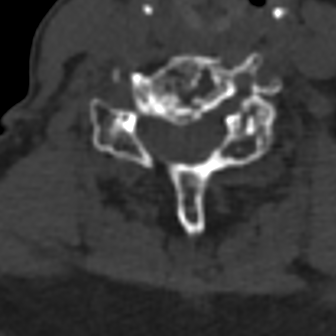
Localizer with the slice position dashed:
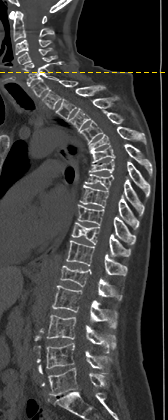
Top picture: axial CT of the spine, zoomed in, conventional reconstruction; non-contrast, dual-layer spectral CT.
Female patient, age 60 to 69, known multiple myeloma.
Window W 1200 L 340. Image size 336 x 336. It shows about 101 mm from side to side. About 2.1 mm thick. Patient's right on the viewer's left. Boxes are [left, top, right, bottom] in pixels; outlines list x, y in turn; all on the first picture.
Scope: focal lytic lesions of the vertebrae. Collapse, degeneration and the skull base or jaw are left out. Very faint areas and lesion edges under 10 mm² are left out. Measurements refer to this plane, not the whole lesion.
The slice cuts parts of C5, C6 and C7.
Recorded lesions:
- 12 x 6 mm osteolytic lesion, outline [202, 70, 210, 72, 213, 87, 202, 98, 195, 96, 189, 104, 185, 104, 178, 95, 181, 91, 190, 92, 197, 85]; about -20 HU inside.